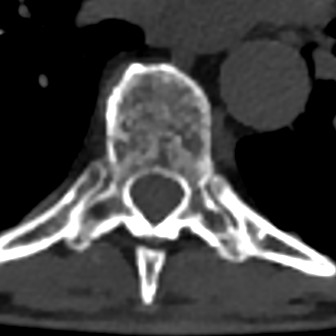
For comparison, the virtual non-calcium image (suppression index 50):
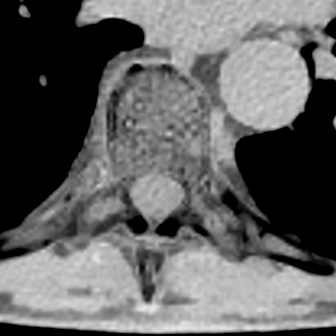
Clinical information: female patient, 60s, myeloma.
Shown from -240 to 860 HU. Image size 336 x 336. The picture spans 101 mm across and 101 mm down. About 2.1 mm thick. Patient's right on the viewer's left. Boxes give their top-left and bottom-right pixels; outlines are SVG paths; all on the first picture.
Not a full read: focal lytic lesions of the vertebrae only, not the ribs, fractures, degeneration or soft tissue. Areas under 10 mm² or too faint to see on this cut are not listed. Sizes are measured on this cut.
First image: axial CT slice, enlarged on the vertebra, virtual monoenergetic reconstruction at 40 keV; unenhanced low-dose dual-energy scan.
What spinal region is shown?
The slice lies in the thoracic spine.
The slice cuts parts of T8 and T9.
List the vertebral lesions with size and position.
- Lytic lesion, 12 x 5 mm, seen as 2 separate areas, of which the first was measured, outline M137 129H143L144 133L135 137L137 144L134 150L127 151L125 156L119 159L114 146L120 140L128 141Z and x1=133 y1=84 x2=151 y2=104.
- Lytic lesion, 12 x 6 mm, outline M169 123H173L177 129L189 123L190 127L184 133V137L189 138L192 133H196L200 137V149L193 154L182 147L181 137L167 128Z.